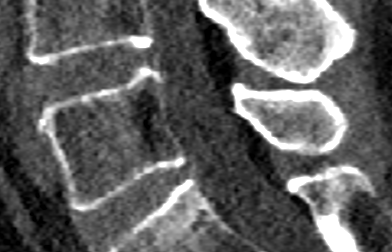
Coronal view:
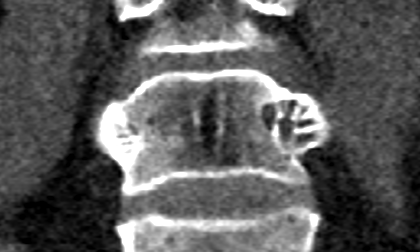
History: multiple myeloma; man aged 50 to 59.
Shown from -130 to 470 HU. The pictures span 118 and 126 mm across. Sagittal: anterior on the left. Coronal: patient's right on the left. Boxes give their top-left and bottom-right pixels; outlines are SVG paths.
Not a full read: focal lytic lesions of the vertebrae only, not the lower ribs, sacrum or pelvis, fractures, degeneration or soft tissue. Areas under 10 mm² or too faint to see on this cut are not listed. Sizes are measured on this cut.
Sagittal and coronal CT close-ups of one vertebra, standard (polyenergetic) image; low-dose technique without contrast.
Lumbar spine.
Centered on L5. Neighbors in view: L4.
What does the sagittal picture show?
[{"label": "focal lytic lesion", "size": "partly visible", "location": "x1=108 y1=0 x2=143 y2=34"},
{"label": "focal lytic lesion", "size": "17 x 8 mm", "location": "x1=134 y1=88 x2=160 y2=145"}]
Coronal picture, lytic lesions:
[{"label": "focal lytic lesion", "size": "19 x 6 mm", "location": "x1=200 y1=86 x2=218 y2=147"},
{"label": "focal lytic lesion", "size": "6 x 3 mm", "location": "seen as 2 separate areas, of which the first was measured, x1=281 y1=120 x2=290 y2=139 and x1=264 y1=106 x2=274 y2=124"}]
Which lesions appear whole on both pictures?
Sagittal x1=134 y1=88 x2=160 y2=145 matches coronal x1=200 y1=86 x2=218 y2=147; AP 8 mm, transverse 6 mm, craniocaudal 18 mm.